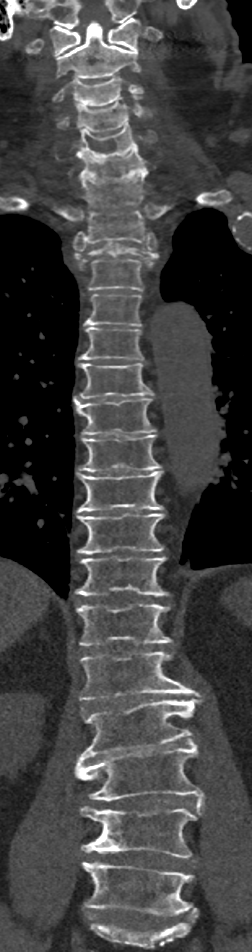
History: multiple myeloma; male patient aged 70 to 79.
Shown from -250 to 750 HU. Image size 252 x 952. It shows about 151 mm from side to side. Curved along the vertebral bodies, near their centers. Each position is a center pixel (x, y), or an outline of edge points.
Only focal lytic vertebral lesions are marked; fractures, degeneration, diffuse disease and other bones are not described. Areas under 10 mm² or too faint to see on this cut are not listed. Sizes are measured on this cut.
Coronal CT reformat of the spine, conventional image; unenhanced low-dose dual-energy scan.
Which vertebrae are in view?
Vertebrae in view: C1 to L5.
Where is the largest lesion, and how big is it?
Osteolytic lesion, 20 x 9 mm, at center (101, 143).
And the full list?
Osteolytic lesion, 7 x 5 mm, at center (92, 60).
Osteolytic lesion, 20 x 9 mm, at center (101, 143).
Osteolytic lesion, 13 x 11 mm, at center (134, 449).
Osteolytic lesion, 14 x 13 mm, at center (108, 532).
Osteolytic lesion, 11 x 8 mm, at center (122, 787).
Osteolytic lesion, 8 x 6 mm, at center (167, 887).